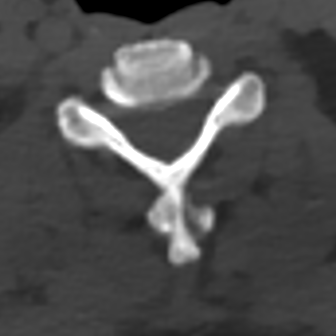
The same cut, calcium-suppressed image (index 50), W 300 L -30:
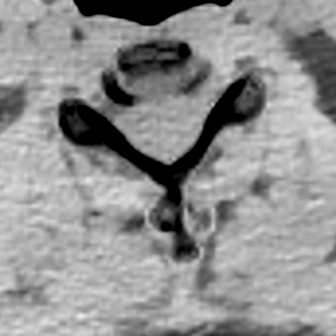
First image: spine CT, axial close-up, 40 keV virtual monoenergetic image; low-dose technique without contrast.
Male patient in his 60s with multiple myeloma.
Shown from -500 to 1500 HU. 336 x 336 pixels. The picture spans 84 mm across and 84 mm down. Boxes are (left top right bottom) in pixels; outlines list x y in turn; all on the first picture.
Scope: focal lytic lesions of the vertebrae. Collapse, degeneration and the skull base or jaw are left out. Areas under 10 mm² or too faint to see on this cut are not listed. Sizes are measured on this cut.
Region: cervical spine.
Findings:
No focal lytic lesion is marked on this image.